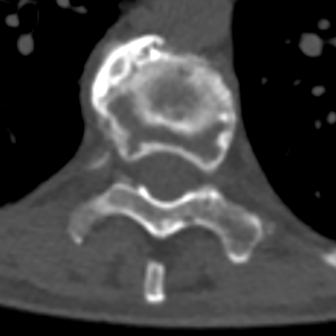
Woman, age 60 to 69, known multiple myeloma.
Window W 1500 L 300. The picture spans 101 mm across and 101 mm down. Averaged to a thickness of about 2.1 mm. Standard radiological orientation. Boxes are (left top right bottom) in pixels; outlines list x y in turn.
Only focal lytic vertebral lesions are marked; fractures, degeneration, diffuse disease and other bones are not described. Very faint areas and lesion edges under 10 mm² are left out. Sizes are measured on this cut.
Transverse CT image centered on the spine, standard (polyenergetic) image; low-dose, no contrast.
The slice lies in the thoracic spine.
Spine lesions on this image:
35 x 16 mm lytic lesion, outline (127 95 132 97 133 113 145 125 167 129 184 137 198 134 213 123 222 123 222 130 212 140 216 154 203 157 183 145 160 139 141 139 131 150 130 129 122 124 110 109 112 102).